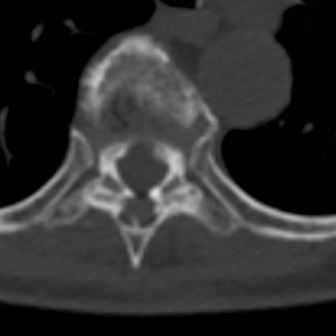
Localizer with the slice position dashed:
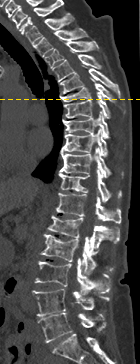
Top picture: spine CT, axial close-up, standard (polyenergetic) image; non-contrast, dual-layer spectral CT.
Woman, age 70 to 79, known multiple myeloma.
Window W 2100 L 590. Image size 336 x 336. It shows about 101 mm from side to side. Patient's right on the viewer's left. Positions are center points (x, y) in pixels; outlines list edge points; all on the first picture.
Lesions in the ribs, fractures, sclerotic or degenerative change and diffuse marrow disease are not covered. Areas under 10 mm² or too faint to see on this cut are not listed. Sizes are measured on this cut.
Levels in the slice: T6 and T7.
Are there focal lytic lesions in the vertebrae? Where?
No focal lytic lesion is marked on this image.